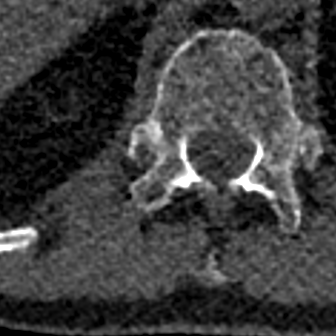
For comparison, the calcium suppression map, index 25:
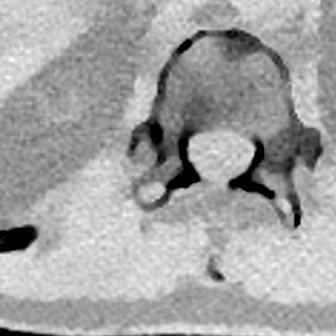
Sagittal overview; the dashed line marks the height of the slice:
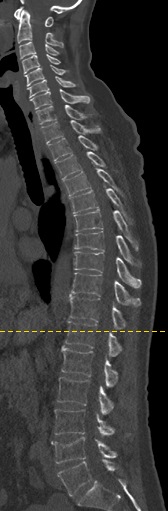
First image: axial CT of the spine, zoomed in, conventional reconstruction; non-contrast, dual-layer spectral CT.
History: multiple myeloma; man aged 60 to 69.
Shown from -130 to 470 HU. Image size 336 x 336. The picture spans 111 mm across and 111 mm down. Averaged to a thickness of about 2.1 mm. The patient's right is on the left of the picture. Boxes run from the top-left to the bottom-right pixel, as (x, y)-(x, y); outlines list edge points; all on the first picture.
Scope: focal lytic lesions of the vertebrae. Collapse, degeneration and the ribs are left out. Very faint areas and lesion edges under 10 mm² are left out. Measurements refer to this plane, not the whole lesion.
The slice passes through T12.
The vertebra's cross-section is at (129, 30)-(302, 232).
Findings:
| Label | Size on this cut | Position |
|---|---|---|
| focal osteolytic lesion | 0.7 x 0.5 cm | (192, 39)-(211, 55) |